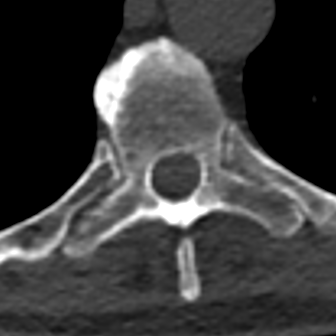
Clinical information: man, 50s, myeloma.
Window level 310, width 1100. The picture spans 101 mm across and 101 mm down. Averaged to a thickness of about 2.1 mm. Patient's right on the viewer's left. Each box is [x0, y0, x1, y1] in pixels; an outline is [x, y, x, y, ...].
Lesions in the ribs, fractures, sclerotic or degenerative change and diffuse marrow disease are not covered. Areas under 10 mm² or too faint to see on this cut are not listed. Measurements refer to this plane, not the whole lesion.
Transverse CT image centered on the spine, conventional reconstruction; unenhanced low-dose dual-energy scan.
The slice lies in the thoracic spine.
The slice cuts parts of T5 and T6.
T6 lies at [64, 39, 301, 256].
Spine lesions on this image:
No focal lytic lesion is marked on this image.